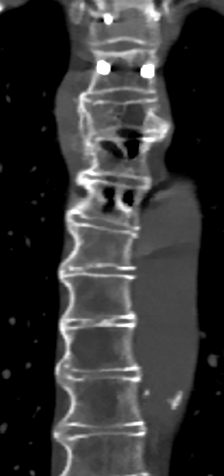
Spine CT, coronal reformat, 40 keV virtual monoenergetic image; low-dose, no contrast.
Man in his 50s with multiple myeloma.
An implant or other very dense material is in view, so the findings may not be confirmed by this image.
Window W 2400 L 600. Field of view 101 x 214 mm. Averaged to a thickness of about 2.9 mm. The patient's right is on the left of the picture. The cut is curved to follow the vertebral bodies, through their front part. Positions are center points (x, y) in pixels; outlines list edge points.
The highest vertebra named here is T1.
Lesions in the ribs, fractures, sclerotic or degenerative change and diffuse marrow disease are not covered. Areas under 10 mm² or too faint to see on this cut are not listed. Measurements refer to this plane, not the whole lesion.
Vertebrae in view: T1 to T10.
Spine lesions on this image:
| Finding | Size | Location |
|---|---|---|
| focal osteolytic lesion | 12 mm | center (131, 114) |
| focal osteolytic lesion | 22 mm | center (97, 296) |
| focal osteolytic lesion | 23 mm | outline (96, 327) (105, 327) (109, 331) (118, 332) (118, 337) (112, 343) (112, 350) (118, 356) (118, 360) (101, 362) (97, 367) (81, 366) (71, 345) (80, 330) |
| focal osteolytic lesion | 20 mm | center (99, 400) |
| focal osteolytic lesion | 14 mm | in 2 parts (size of the first), center (88, 448) and center (96, 464) |